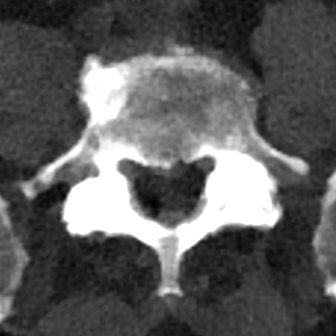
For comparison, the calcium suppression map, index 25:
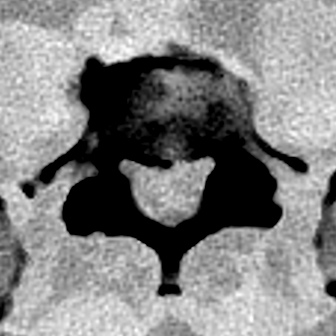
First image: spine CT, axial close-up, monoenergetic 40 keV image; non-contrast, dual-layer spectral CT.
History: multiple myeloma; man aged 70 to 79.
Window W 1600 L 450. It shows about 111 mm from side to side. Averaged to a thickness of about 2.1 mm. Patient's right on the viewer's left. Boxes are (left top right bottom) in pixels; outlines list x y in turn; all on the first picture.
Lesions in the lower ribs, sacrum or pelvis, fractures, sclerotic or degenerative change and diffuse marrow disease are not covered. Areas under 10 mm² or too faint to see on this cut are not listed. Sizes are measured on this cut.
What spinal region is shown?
Region: lumbar spine.
Vertebra: (40 51 302 292).
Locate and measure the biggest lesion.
No lytic lesion was outlined on this cut.